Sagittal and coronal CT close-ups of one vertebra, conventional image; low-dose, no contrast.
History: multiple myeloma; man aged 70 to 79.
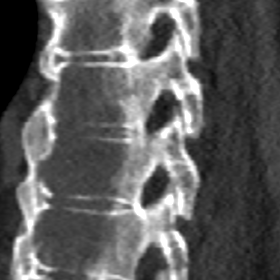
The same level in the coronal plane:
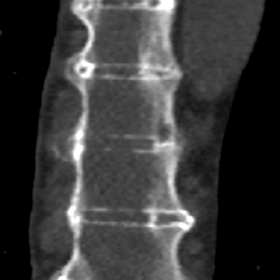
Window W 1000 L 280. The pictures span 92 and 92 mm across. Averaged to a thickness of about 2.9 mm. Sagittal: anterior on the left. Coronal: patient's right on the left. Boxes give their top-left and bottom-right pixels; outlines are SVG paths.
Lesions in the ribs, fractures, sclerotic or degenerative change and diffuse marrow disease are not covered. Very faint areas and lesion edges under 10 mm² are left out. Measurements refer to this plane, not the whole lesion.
Region: thoracic spine.
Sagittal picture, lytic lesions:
Focal lytic lesion, 20 x 13 mm, at x1=63 y1=9 x2=119 y2=48; mean about 100 HU. 24 x 20 mm focal lytic lesion, outline M70 67L101 69V91L107 104L118 108L117 120L111 123L89 120L77 128H58L60 79L64 70Z; mean about 50 HU. Focal lytic lesion, 29 x 20 mm, outline M62 135H80L121 146L120 165L110 177V185L116 190L113 195L59 194L46 184L40 175V163L54 150L55 141Z; mean about 40 HU. 26 x 20 mm focal lytic lesion, outline M51 209L104 218L95 261L82 268H61L37 257L40 246L34 242V229Z; mean about 50 HU.
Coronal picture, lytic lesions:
21 x 16 mm focal lytic lesion, at x1=94 y1=9 x2=143 y2=64; mean about 60 HU. 23 x 20 mm focal lytic lesion, outline M98 80H129L135 85L151 109L139 132L92 140L94 132L88 125V91Z; mean about 50 HU. Focal lytic lesion, 26 x 20 mm, outline M92 147L132 151L149 157L158 176H150V186L143 191L141 207L115 209L89 204L82 161Z; mean about 40 HU. Partly visible focal lytic lesion, outline M88 224L137 227L148 236L156 248L149 279H95L79 245L82 230Z; mean about 50 HU.
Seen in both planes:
Sagittal x1=63 y1=9 x2=119 y2=48 matches coronal x1=94 y1=9 x2=143 y2=64; AP 19 mm, transverse 16 mm, craniocaudal 18 mm.
Sagittal x1=58 y1=67 x2=119 y2=128 matches coronal x1=88 y1=80 x2=151 y2=140; AP 20 mm, transverse 21 mm, craniocaudal 20 mm.
Sagittal x1=40 y1=135 x2=122 y2=195 matches coronal x1=82 y1=147 x2=158 y2=209; AP 27 mm, transverse 25 mm, craniocaudal 21 mm.